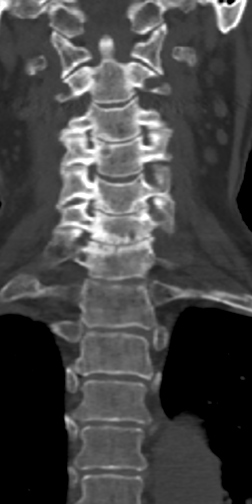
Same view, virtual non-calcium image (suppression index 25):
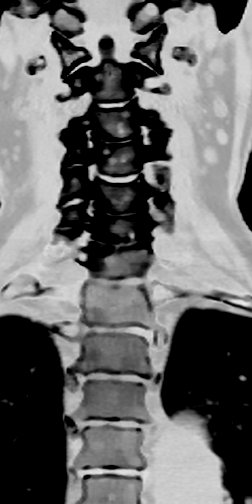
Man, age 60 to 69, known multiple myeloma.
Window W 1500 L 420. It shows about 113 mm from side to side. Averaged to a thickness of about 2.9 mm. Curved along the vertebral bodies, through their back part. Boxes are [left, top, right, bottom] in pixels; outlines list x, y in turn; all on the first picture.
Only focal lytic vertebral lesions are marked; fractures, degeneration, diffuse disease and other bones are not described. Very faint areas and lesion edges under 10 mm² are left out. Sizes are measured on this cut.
First image: spine CT, coronal reformat, standard (polyenergetic) image; low-dose, no contrast.
The image shows C1 to T5.
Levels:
C1: [27, 24, 197, 77]
C2: [56, 37, 169, 103]
C3: [60, 98, 164, 142]
C4: [60, 129, 171, 176]
C5: [56, 166, 169, 214]
C6: [58, 198, 174, 244]
C7: [42, 228, 171, 280]
T1: [79, 281, 156, 329]
T2: [75, 332, 152, 378]
T3: [75, 380, 150, 423]
T4: [74, 425, 147, 470]
T5: [75, 474, 144, 503]
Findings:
No focal lytic lesion is marked on this image.